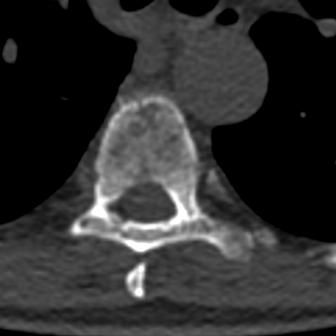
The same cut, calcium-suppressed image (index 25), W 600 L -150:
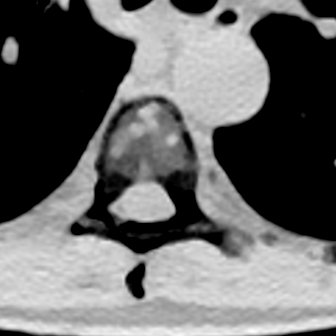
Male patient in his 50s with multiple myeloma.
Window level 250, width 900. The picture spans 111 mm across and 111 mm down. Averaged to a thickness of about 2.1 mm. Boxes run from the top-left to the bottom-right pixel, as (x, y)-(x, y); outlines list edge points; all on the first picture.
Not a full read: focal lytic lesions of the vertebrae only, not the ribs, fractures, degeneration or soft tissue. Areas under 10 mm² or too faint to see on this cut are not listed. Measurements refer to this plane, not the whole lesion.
Top picture: axial CT of the spine, zoomed in, standard (polyenergetic) image; non-contrast, dual-layer spectral CT.
Thoracic spine.
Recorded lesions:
- 5 by 3 mm focal osteolytic lesion, at (110, 144)-(121, 155).
- 10 by 6 mm focal osteolytic lesion, in 2 parts (size of the first), outline (151, 104) (155, 104) (158, 108) (152, 113) (155, 126) (151, 132) (150, 127) (145, 126) (145, 119) (139, 115) (140, 109) and (131, 123)-(141, 133).